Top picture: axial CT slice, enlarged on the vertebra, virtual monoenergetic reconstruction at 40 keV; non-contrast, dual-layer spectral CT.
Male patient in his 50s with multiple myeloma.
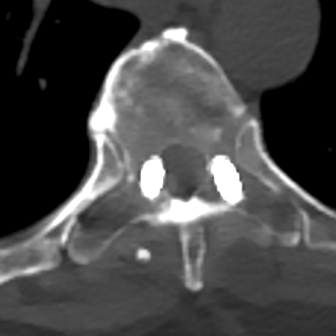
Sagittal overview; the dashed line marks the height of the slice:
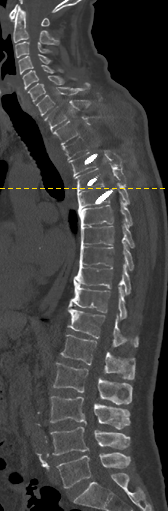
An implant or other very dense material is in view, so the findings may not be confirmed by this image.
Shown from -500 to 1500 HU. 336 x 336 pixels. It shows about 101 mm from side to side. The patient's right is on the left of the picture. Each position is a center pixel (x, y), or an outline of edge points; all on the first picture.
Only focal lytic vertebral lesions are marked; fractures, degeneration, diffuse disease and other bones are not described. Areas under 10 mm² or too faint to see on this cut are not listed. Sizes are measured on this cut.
The slice cuts parts of T5 and T6.
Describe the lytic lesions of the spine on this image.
No lytic lesion is recorded on this cut.